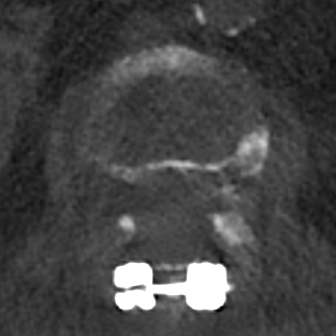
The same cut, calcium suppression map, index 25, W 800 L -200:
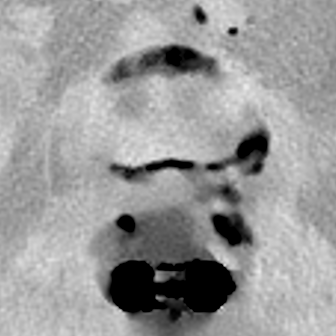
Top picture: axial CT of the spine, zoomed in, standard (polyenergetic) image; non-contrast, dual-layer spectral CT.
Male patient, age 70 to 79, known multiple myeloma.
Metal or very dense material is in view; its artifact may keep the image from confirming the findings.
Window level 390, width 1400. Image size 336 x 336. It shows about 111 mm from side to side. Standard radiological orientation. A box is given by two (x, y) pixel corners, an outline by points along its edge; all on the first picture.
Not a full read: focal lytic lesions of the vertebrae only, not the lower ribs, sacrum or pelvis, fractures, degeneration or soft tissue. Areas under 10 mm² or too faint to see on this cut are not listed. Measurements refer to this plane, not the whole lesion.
The slice lies in the lumbar spine.
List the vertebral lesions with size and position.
No lytic lesion was outlined on this cut.